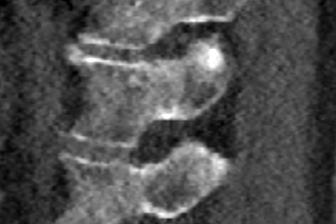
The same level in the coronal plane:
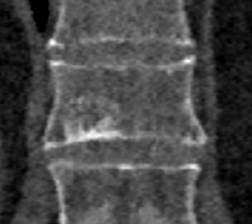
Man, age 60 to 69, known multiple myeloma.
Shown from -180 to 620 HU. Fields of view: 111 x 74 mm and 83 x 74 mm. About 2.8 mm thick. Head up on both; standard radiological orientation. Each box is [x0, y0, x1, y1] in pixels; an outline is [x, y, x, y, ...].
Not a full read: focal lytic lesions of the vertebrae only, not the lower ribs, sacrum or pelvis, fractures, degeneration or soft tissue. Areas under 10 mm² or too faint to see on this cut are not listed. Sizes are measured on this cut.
Spine CT, one level in sagittal and coronal reformats, standard (polyenergetic) image; low-dose, no contrast.
The pictures show the thoracic and lumbar spine.
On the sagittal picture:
Focal lytic lesion, 8 x 6 mm, at [105, 124, 129, 141].
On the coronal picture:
Focal lytic lesion, 5 x 4 mm, at [52, 125, 64, 141].
Focal lytic lesion, 13 x 8 mm, at [65, 175, 90, 210].
Focal lytic lesion, 5 x 4 mm, at [118, 182, 129, 195].
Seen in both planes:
Sagittal [105, 124, 129, 141] matches coronal [52, 125, 64, 141]; AP 8 mm, transverse 4 mm, craniocaudal 6 mm.